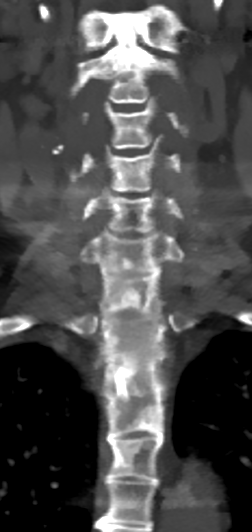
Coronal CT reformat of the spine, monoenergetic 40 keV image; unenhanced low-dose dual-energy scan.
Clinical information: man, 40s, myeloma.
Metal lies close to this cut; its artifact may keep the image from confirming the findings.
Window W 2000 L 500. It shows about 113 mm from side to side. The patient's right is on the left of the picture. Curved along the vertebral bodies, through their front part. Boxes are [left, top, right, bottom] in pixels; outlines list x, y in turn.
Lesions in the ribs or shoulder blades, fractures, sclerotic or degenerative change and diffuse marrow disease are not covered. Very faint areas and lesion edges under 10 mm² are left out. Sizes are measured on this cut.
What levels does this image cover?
Vertebrae in view: C1 to T6.
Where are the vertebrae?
C1: [80, 6, 183, 52]; C2: [76, 18, 175, 102]; C3: [106, 101, 177, 148]; C4: [82, 149, 179, 191]; C5: [83, 195, 180, 232]; C6: [80, 234, 183, 272]; C7: [100, 269, 162, 313]; T1: [100, 314, 165, 369]; T2: [106, 362, 163, 406]; T3: [108, 403, 164, 437]; T4: [107, 437, 162, 480]; T5: [98, 480, 157, 526]; T6: [96, 524, 151, 531]
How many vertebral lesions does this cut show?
Two osteolytic lesions.
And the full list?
- Osteolytic lesion, 0.7 x 0.4 cm, at [121, 71, 133, 82].
- Osteolytic lesion, 0.8 x 0.5 cm, at [135, 449, 149, 461].